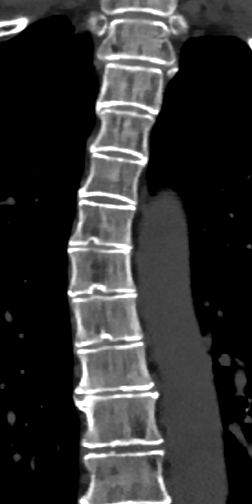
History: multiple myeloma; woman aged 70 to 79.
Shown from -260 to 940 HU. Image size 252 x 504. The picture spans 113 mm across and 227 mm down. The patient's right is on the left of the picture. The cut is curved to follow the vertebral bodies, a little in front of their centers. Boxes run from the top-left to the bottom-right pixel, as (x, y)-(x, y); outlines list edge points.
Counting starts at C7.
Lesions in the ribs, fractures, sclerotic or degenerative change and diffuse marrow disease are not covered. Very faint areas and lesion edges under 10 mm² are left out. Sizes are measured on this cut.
Coronal CT reformat of the spine, 40 keV virtual monoenergetic image; unenhanced low-dose dual-energy scan.
The image shows C7 to T10.
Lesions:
| Label | Size on this cut | Position |
|---|---|---|
| osteolytic lesion | 7 x 5 mm | (109, 41)-(122, 51) |
| osteolytic lesion | 8 x 4 mm | (161, 42)-(170, 58) |
| osteolytic lesion | 8 x 4 mm | (123, 72)-(133, 88) |
| osteolytic lesion | 14 x 5 mm | (143, 75)-(157, 104) |
| osteolytic lesion | 7 x 3 mm | (117, 118)-(124, 132) |
| osteolytic lesion | 9 x 2 mm | (136, 131)-(142, 150) |
| osteolytic lesion | 8 x 5 mm | (88, 179)-(105, 190) |
| osteolytic lesion | 8 x 2 mm | (119, 169)-(122, 186) |
| osteolytic lesion | 12 x 8 mm | (90, 259)-(107, 282) |
| osteolytic lesion | 12 x 6 mm | (94, 307)-(107, 333) |
| osteolytic lesion | 10 x 7 mm | (131, 416)-(146, 437) |
| osteolytic lesion | 6 x 4 mm | (96, 467)-(104, 479) |
| osteolytic lesion | 7 x 4 mm | (147, 456)-(157, 470) |